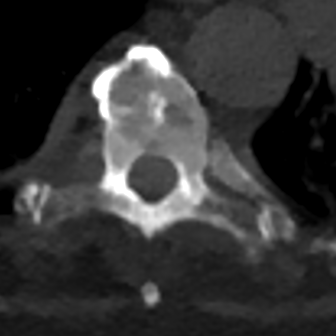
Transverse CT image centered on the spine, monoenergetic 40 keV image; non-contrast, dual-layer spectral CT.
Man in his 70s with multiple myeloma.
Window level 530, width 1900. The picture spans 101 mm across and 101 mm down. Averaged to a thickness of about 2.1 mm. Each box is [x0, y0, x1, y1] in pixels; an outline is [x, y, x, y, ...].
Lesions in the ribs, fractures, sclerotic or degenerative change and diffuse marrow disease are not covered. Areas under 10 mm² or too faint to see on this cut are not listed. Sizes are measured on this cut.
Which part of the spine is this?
Thoracic spine.
Vertebra: [34, 45, 267, 246].
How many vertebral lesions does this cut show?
One lytic lesion.
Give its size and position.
- Lytic lesion, 0.9 x 0.6 cm, at [164, 104, 191, 125].